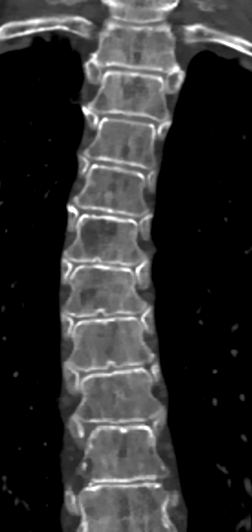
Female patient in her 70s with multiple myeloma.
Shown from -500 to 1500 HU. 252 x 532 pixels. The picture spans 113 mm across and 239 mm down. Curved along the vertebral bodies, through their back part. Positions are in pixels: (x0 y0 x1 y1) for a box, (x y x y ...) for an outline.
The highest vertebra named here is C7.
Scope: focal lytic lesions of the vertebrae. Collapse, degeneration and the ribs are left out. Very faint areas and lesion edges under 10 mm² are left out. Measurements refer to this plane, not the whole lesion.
Coronal reconstruction of a spine CT, virtual monoenergetic reconstruction at 40 keV; non-contrast, dual-layer spectral CT.
The image shows C7 to T10.
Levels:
C7: (47 0 220 22)
T1: (95 22 175 71)
T2: (92 71 168 120)
T3: (86 118 155 168)
T4: (75 164 146 215)
T5: (68 214 142 264)
T6: (66 265 144 316)
T7: (70 317 149 370)
T8: (75 369 158 422)
T9: (83 426 166 481)
T10: (78 483 176 531)
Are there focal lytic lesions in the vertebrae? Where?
[{"label": "lytic lesion", "size": "0.5 x 0.3 cm", "location": "(134 52 140 61)"},
{"label": "lytic lesion", "size": "1.3 x 1.1 cm", "location": "(121 78 147 102)"},
{"label": "lytic lesion", "size": "1.6 x 1.1 cm", "location": "(83 220 111 249)"},
{"label": "lytic lesion", "size": "1.0 x 0.6 cm", "location": "(81 289 96 307)"},
{"label": "lytic lesion", "size": "0.6 x 0.3 cm", "location": "(109 323 116 335)"},
{"label": "lytic lesion", "size": "0.8 x 0.4 cm", "location": "(84 458 93 475)"},
{"label": "lytic lesion", "size": "0.4 x 0.4 cm", "location": "(86 506 94 514)"},
{"label": "lytic lesion", "size": "1.2 x 0.5 cm", "location": "(140 487 156 509)"}]